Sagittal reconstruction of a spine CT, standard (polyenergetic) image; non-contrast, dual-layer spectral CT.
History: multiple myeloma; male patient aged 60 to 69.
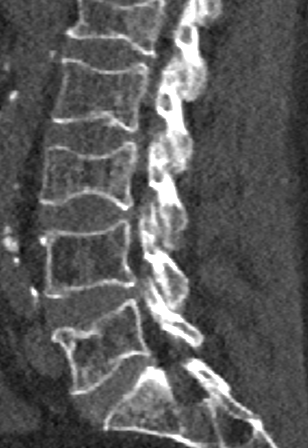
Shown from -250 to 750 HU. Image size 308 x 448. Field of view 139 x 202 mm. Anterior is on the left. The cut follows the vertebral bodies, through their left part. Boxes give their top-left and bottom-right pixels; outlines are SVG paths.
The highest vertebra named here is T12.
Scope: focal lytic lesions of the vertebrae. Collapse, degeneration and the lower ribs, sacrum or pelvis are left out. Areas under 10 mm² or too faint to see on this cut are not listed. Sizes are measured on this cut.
The image shows T12 to L5.
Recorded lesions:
Focal osteolytic lesion, 17 x 11 mm, at x1=89 y1=9 x2=126 y2=32; mean about 20 HU. Focal osteolytic lesion, 12 x 7 mm, at x1=67 y1=91 x2=85 y2=113. Focal osteolytic lesion, 11 x 6 mm, seen as 2 separate areas, of which the first was measured, x1=82 y1=162 x2=94 y2=185 and x1=106 y1=160 x2=111 y2=177. 22 x 13 mm focal osteolytic lesion, seen as 2 separate areas, of which the first was measured, x1=53 y1=237 x2=82 y2=284 and x1=90 y1=235 x2=122 y2=278; mean about -20 HU. Focal osteolytic lesion, 13 x 9 mm, at x1=75 y1=339 x2=96 y2=365; mean about -10 HU.
Total: five focal osteolytic lesions. Largest: 22 x 13 mm.